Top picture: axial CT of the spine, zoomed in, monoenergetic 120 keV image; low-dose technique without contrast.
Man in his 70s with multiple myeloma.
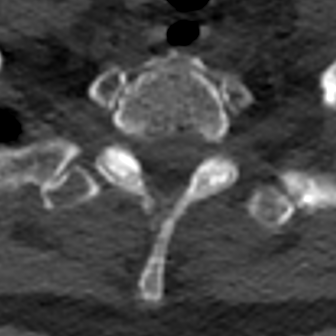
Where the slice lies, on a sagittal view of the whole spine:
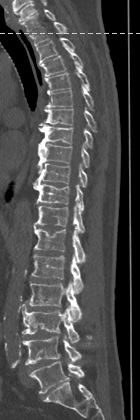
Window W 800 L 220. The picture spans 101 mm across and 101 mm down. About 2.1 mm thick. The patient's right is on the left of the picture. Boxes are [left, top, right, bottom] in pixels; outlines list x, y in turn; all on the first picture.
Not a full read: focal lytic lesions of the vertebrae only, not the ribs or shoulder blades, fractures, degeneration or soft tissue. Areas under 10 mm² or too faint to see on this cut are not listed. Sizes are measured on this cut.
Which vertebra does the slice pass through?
The slice cuts parts of T1 and T2.
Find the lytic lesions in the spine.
Osteolytic lesion, 10 x 5 mm, at [187, 84, 215, 110].